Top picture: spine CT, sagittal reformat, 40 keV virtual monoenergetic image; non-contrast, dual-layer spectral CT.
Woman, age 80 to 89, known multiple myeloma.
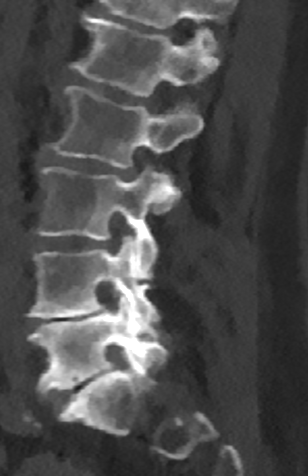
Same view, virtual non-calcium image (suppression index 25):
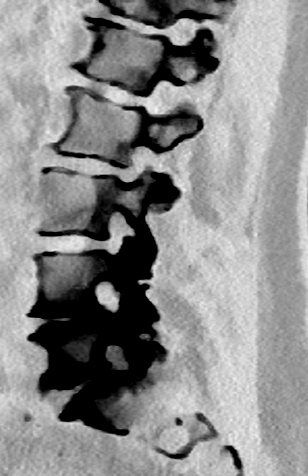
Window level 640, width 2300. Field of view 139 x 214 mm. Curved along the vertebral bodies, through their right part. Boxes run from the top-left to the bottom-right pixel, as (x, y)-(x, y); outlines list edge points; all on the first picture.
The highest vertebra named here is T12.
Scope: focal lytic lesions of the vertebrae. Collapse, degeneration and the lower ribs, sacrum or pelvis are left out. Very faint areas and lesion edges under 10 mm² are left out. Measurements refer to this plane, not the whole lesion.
Vertebrae in view: T12 to L5.
Lesions:
No focal lytic lesion is marked on this image.